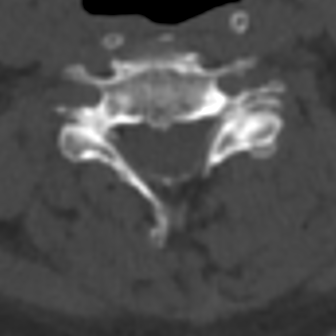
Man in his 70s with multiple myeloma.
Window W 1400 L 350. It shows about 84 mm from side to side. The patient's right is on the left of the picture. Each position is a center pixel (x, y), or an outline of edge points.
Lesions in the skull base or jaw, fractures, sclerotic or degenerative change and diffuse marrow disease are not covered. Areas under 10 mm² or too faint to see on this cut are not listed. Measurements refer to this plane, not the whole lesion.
Axial CT slice, enlarged on the vertebra, conventional reconstruction; unenhanced low-dose dual-energy scan.
Region: cervical spine.
Level: C5.
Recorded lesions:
No focal lytic lesion is marked on this image.